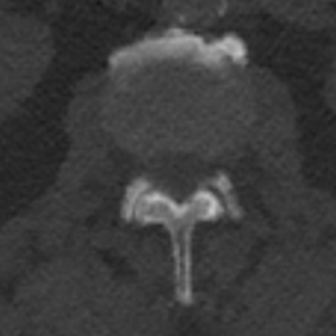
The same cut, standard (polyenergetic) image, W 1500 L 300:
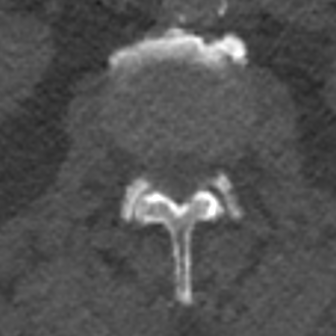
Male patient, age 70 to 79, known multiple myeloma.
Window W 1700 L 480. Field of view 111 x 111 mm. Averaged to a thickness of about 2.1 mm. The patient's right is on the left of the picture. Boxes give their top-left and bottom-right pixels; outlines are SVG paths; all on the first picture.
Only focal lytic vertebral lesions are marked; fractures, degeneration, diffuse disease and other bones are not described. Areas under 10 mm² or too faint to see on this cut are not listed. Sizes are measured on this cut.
First image: spine CT, axial close-up, 80 keV virtual monoenergetic image; low-dose, no contrast.
The slice lies in the lumbar spine.
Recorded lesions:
No lytic lesion was outlined on this cut.